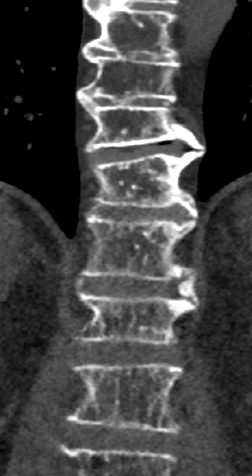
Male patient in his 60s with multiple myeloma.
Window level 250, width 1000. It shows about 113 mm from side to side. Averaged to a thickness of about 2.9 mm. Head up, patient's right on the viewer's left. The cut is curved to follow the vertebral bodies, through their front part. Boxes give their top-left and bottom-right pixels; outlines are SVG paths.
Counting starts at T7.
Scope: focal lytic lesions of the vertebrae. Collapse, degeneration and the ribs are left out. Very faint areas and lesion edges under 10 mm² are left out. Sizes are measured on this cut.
Spine CT, coronal reformat, standard (polyenergetic) image; non-contrast, dual-layer spectral CT.
The image shows T7 to L3.
Spine lesions on this image:
| Label | Size on this cut | Position |
|---|---|---|
| lytic lesion | 25 by 16 mm | outline M124 14H127L137 27L144 25L141 20L142 17L157 24V42L153 45L159 46V50L141 48L124 50L121 46H116L111 42L108 29L111 24L121 22L124 19Z |
| lytic lesion | 32 by 15 mm | outline M110 62H129L162 67L164 69L162 81L155 90L141 88L136 84L122 94L107 93L96 83L102 77L104 66Z |
| lytic lesion | 22 by 13 mm | x1=102 y1=110 x2=149 y2=139 |
| lytic lesion | 25 by 15 mm | seen as 2 separate areas, of which the first was measured, x1=106 y1=165 x2=159 y2=198 and x1=152 y1=158 x2=165 y2=171 |
| lytic lesion | 22 by 18 mm | seen as 2 separate areas, of which the first was measured, outline M136 227H140V233L149 243L157 248L159 257L154 259L155 264L152 265V260L144 253L141 257L134 256L128 258L122 267H117L113 262L112 255L117 246L113 243L115 240L125 237Z and x1=153 y1=230 x2=165 y2=241 |
| lytic lesion | 16 by 12 mm | x1=104 y1=307 x2=131 y2=334 |
| lytic lesion | 23 by 14 mm | x1=107 y1=374 x2=146 y2=420 |
| lytic lesion | partly visible | x1=83 y1=455 x2=140 y2=475 |